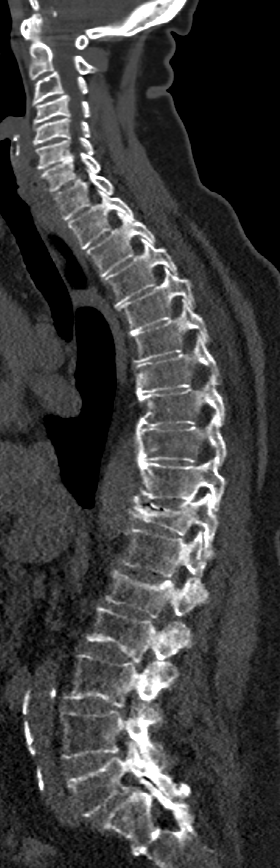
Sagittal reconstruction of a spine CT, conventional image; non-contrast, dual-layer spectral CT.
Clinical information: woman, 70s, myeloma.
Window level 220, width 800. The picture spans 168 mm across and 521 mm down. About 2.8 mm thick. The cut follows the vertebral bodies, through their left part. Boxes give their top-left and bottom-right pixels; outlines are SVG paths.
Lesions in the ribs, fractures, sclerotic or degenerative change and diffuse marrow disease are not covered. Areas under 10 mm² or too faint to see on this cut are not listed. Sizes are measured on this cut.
Vertebrae in view: C1 to L5.
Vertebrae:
C1: x1=21 y1=15 x2=87 y2=49
C2: x1=29 y1=25 x2=95 y2=79
C3: x1=34 y1=73 x2=86 y2=104
C4: x1=34 y1=95 x2=89 y2=123
C5: x1=34 y1=119 x2=89 y2=144
C6: x1=36 y1=138 x2=92 y2=168
C7: x1=42 y1=153 x2=100 y2=191
T1: x1=56 y1=174 x2=112 y2=218
T2: x1=68 y1=193 x2=134 y2=248
T3: x1=87 y1=213 x2=154 y2=276
T4: x1=105 y1=240 x2=177 y2=305
T5: x1=118 y1=268 x2=193 y2=327
T6: x1=131 y1=301 x2=208 y2=361
T7: x1=137 y1=336 x2=218 y2=394
T8: x1=138 y1=382 x2=223 y2=428
T9: x1=137 y1=416 x2=225 y2=464
T10: x1=138 y1=460 x2=224 y2=510
T11: x1=131 y1=494 x2=218 y2=556
T12: x1=123 y1=529 x2=206 y2=600
L1: x1=106 y1=571 x2=200 y2=617
L2: x1=87 y1=608 x2=191 y2=662
L3: x1=65 y1=655 x2=178 y2=713
L4: x1=60 y1=704 x2=164 y2=773
L5: x1=67 y1=742 x2=185 y2=815
Recorded lesions:
11 x 6 mm osteolytic lesion, at x1=40 y1=78 x2=55 y2=91. Osteolytic lesion, 4 x 3 mm, at x1=121 y1=283 x2=126 y2=288. 6 x 4 mm osteolytic lesion, at x1=128 y1=305 x2=137 y2=311. Osteolytic lesion, 6 x 2 mm, at x1=145 y1=342 x2=153 y2=347. 8 x 7 mm osteolytic lesion, at x1=149 y1=369 x2=162 y2=380. Osteolytic lesion, 17 x 11 mm, at x1=148 y1=397 x2=168 y2=422. 5 x 3 mm osteolytic lesion, at x1=198 y1=510 x2=203 y2=518.
Total: seven osteolytic lesions. The largest measures 17 x 11 mm.